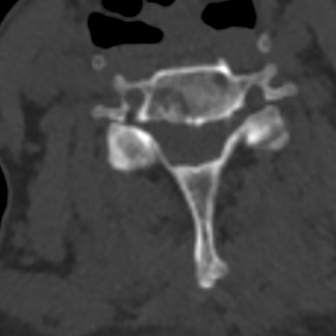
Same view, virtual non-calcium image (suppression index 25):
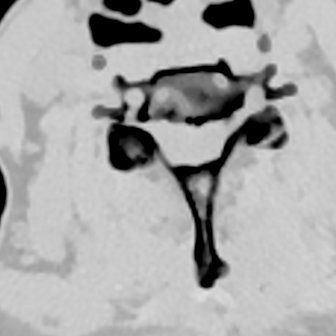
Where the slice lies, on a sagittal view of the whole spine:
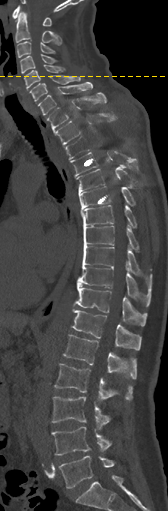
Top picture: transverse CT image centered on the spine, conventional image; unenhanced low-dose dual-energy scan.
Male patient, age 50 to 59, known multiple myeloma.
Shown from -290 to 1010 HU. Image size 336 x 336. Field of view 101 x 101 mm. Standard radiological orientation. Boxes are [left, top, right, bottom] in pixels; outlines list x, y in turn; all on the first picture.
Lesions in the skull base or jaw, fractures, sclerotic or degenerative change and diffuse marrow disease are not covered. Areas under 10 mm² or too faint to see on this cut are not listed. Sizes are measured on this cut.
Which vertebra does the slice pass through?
Levels in the slice: C5 and C6.
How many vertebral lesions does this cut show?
Two focal osteolytic lesions.
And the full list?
- Focal osteolytic lesion, 13 mm, outline [165, 87, 179, 91, 190, 105, 191, 111, 183, 112, 177, 101, 170, 101, 166, 109, 160, 101, 155, 101, 154, 91]; about 80 HU inside.
- Focal osteolytic lesion, 5 mm, at [213, 73, 226, 86].